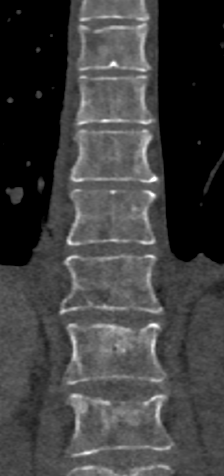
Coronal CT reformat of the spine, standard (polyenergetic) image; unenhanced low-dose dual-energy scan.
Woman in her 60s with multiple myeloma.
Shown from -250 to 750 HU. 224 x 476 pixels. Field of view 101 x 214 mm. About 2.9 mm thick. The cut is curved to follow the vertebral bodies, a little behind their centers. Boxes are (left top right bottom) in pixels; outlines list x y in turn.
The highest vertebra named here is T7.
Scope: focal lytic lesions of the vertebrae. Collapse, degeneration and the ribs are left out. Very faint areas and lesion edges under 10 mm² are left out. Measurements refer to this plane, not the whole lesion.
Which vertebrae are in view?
Levels shown: T7 to L3.
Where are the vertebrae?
T7: (80 0 148 19); T8: (77 24 148 70); T9: (75 77 152 124); T10: (71 130 157 181); T11: (67 189 155 245); T12: (60 255 161 312); L1: (62 324 165 384); L2: (68 395 172 455); L3: (67 465 172 475)
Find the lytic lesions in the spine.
- 10 mm lytic lesion, at (86 31 105 52).
- 10 mm lytic lesion, at (65 292 85 306).
- 9 mm lytic lesion, at (89 289 109 301).